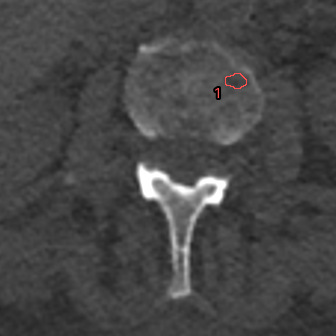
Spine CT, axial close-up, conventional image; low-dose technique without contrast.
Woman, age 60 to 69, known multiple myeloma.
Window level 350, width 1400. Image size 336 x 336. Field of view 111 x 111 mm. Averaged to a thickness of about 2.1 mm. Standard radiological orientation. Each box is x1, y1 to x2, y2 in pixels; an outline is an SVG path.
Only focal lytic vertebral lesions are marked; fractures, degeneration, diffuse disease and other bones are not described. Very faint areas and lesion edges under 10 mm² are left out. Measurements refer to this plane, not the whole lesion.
The slice lies in the lumbar spine.
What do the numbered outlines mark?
1. Focal lytic lesion, 7 x 4 mm, at x1=226 y1=74 x2=245 y2=87.